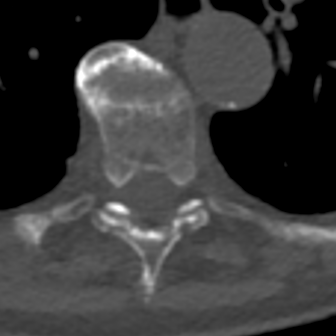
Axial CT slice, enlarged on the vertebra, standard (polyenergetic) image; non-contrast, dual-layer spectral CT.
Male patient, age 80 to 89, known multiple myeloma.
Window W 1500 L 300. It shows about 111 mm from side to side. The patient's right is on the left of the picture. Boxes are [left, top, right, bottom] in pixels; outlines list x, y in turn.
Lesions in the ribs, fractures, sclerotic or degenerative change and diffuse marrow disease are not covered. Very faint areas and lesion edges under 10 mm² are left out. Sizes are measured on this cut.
Thoracic spine.
Vertebra: [80, 46, 208, 290].
Recorded lesions:
Focal osteolytic lesion, 6 by 4 mm, at [142, 150, 158, 163]. 10 by 4 mm focal osteolytic lesion, at [177, 109, 188, 139].
In all, two focal osteolytic lesions on this image. Largest: 10 by 4 mm.